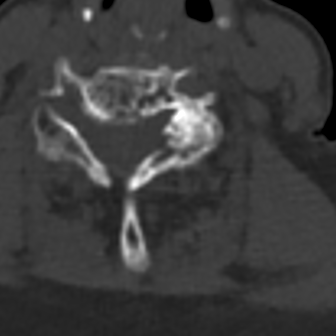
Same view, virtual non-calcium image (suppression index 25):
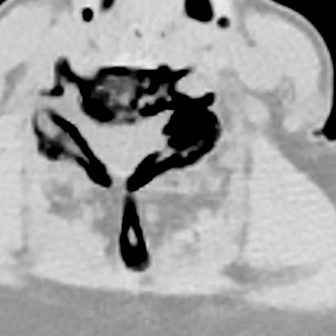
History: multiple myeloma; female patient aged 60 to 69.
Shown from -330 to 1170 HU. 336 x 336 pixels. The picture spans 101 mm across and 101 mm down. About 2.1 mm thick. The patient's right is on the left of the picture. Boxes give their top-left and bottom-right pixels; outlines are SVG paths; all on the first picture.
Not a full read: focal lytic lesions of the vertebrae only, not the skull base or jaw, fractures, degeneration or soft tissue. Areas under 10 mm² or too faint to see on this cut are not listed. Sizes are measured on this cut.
First image: axial CT slice, enlarged on the vertebra, standard (polyenergetic) image; non-contrast, dual-layer spectral CT.
Region: cervical spine.
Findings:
6 x 3 mm focal osteolytic lesion, at x1=139 y1=96 x2=154 y2=106.
Summary: one focal osteolytic lesion.